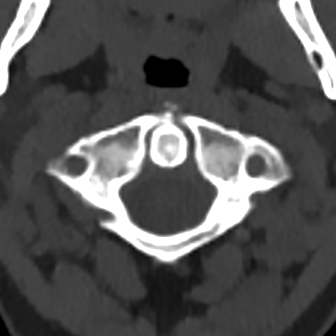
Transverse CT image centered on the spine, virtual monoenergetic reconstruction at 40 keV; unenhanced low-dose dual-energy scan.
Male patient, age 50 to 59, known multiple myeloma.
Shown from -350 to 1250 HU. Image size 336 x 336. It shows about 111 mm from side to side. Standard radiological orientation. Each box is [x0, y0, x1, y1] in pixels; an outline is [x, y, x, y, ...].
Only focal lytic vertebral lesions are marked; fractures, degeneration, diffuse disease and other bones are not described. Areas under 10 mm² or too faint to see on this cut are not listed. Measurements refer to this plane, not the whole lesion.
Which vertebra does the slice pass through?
Levels in the slice: C1 and C2.
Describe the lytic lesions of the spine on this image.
No lytic lesion is recorded on this cut.